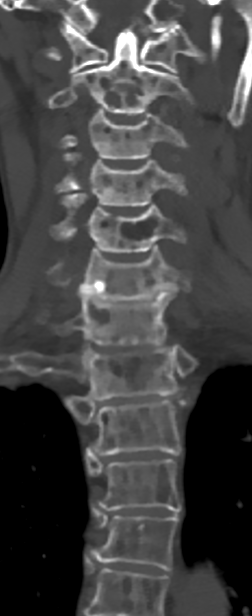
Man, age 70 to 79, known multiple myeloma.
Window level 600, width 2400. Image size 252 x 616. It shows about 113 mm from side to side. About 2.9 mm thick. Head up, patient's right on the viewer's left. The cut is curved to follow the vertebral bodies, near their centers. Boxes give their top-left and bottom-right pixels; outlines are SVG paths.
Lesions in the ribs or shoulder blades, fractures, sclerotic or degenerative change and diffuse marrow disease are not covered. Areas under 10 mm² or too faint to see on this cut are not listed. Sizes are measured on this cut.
Spine CT, coronal reformat, monoenergetic 40 keV image; unenhanced low-dose dual-energy scan.
Vertebrae in view: C1 to T5.
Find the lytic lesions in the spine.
1.4 x 1.1 cm osteolytic lesion, in 2 parts (size of the first), outline M132 76H136L141 80L139 88L143 93H137L135 95L137 101L136 105H128L125 101L127 91L119 89V85L135 84L136 81Z and x1=101 y1=77 x2=120 y2=107.
0.7 x 0.3 cm osteolytic lesion, at x1=143 y1=120 x2=154 y2=132.
0.5 x 0.4 cm osteolytic lesion, at x1=103 y1=174 x2=111 y2=183.
1.1 x 0.5 cm osteolytic lesion, at x1=136 y1=171 x2=154 y2=188.
0.4 x 0.3 cm osteolytic lesion, at x1=101 y1=220 x2=109 y2=227.
1.8 x 1.0 cm osteolytic lesion, at x1=121 y1=217 x2=158 y2=240.
0.8 x 0.4 cm osteolytic lesion, at x1=143 y1=269 x2=154 y2=283.
1.3 x 0.7 cm osteolytic lesion, at x1=88 y1=302 x2=109 y2=323.
1.4 x 1.0 cm osteolytic lesion, outline M134 358H139L141 362L132 381H128L124 376H118L114 373L110 364L111 362L126 367L130 363V360Z.
0.5 x 0.3 cm osteolytic lesion, at x1=101 y1=413 x2=108 y2=424.
1.1 x 0.7 cm osteolytic lesion, at x1=121 y1=416 x2=140 y2=437.
0.5 x 0.3 cm osteolytic lesion, at x1=139 y1=408 x2=148 y2=414.
2.0 x 0.9 cm osteolytic lesion, at x1=156 y1=465 x2=176 y2=507.
1.7 x 0.9 cm osteolytic lesion, in 2 parts (size of the first), outline M134 524H137L136 528L139 530L136 540L137 548L134 552H131L128 548L123 554L117 555L113 550L117 541H122L126 549L130 546L132 540L130 532L134 527Z and x1=155 y1=523 x2=168 y2=537.
1.5 x 0.8 cm osteolytic lesion, in 2 parts (size of the first), x1=143 y1=579 x2=160 y2=610 and x1=122 y1=578 x2=131 y2=594.
0.4 x 0.3 cm osteolytic lesion, at x1=123 y1=600 x2=130 y2=609.